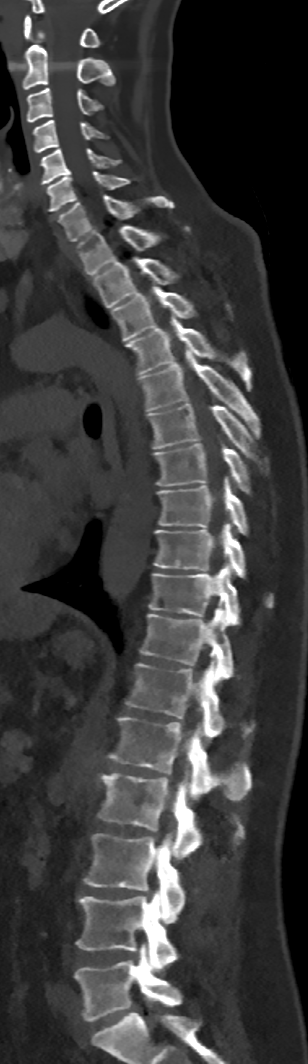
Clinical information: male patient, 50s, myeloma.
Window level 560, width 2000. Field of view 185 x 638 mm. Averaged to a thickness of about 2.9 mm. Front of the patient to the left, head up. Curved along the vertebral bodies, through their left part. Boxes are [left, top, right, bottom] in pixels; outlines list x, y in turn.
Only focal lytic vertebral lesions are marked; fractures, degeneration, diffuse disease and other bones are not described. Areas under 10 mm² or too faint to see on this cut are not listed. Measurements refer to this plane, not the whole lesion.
Sagittal CT reformat of the spine, virtual monoenergetic reconstruction at 40 keV; non-contrast, dual-layer spectral CT.
The image shows C1 to L5.
Spine lesions on this image:
Focal lytic lesion, 12 x 6 mm, at [82, 236, 98, 250]. 6 x 4 mm focal lytic lesion, at [126, 322, 133, 330]. Focal lytic lesion, 9 x 5 mm, at [189, 454, 196, 468]. 7 x 5 mm focal lytic lesion, at [167, 512, 175, 521]. 6 x 4 mm focal lytic lesion, at [158, 598, 164, 607]. 9 x 6 mm focal lytic lesion, at [134, 794, 144, 805].
In all, six focal lytic lesions on this image. Largest: 12 x 6 mm.